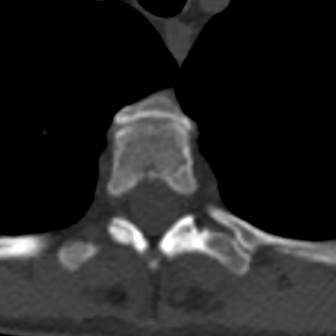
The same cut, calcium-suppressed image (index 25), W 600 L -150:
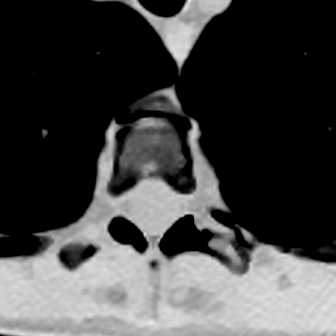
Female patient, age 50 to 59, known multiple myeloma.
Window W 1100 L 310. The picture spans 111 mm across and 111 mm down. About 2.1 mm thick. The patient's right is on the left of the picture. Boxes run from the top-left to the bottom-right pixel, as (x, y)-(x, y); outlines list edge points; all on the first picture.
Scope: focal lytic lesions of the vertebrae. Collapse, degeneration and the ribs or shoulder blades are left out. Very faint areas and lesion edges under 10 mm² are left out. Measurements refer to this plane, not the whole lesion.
First image: transverse CT image centered on the spine, virtual monoenergetic reconstruction at 80 keV; non-contrast, dual-layer spectral CT.
Region: thoracic spine.
Levels in the slice: T2, T3 and T4.
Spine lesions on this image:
No focal lytic lesion is marked on this image.